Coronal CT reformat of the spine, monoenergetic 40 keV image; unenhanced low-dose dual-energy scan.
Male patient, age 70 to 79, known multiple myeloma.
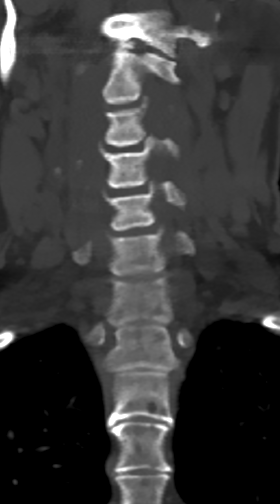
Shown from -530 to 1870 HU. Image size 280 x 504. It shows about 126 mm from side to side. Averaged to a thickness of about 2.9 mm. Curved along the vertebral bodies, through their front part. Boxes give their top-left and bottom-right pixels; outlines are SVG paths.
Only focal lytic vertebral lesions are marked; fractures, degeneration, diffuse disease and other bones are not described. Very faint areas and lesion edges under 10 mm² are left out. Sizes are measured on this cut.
Levels shown: C1 to T4.
Vertebrae:
C1: x1=103 y1=14 x2=208 y2=56
C2: x1=103 y1=45 x2=177 y2=102
C3: x1=105 y1=105 x2=145 y2=146
C4: x1=101 y1=137 x2=178 y2=187
C5: x1=107 y1=181 x2=184 y2=229
C6: x1=73 y1=233 x2=195 y2=274
C7: x1=107 y1=279 x2=171 y2=324
T1: x1=106 y1=325 x2=177 y2=369
T2: x1=107 y1=372 x2=173 y2=424
T3: x1=112 y1=423 x2=169 y2=471
T4: x1=116 y1=475 x2=169 y2=503
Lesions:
5 x 3 mm focal lytic lesion, at x1=155 y1=333 x2=162 y2=340. 6 x 5 mm focal lytic lesion, at x1=146 y1=402 x2=156 y2=412.
In all, two focal lytic lesions on this image.